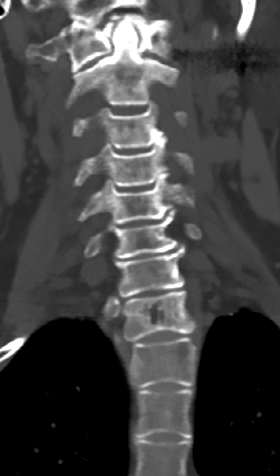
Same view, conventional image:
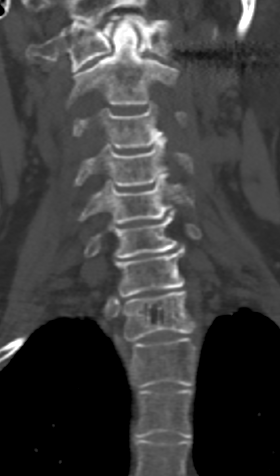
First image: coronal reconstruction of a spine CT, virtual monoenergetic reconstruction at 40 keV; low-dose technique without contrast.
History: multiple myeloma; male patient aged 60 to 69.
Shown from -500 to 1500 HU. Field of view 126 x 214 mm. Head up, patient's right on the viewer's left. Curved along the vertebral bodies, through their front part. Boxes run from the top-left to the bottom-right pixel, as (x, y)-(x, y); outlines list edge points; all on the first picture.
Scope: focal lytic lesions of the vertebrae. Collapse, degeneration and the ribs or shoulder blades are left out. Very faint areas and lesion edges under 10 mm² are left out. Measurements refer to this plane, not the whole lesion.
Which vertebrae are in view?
Vertebrae in view: C1 to T4.
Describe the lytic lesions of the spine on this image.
Focal osteolytic lesion, 0.9 x 0.5 cm, seen as 2 separate areas, of which the first was measured, (126, 68)-(142, 83) and (111, 67)-(127, 79).
Focal osteolytic lesion, 0.9 x 0.6 cm, at (135, 233)-(150, 247).
Focal osteolytic lesion, 1.0 x 0.7 cm, at (145, 304)-(164, 323).